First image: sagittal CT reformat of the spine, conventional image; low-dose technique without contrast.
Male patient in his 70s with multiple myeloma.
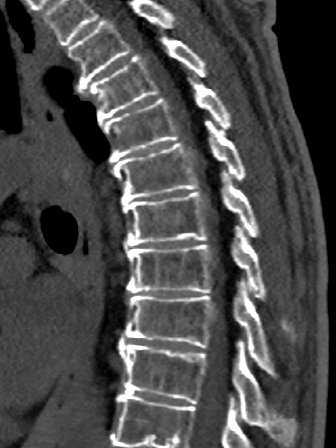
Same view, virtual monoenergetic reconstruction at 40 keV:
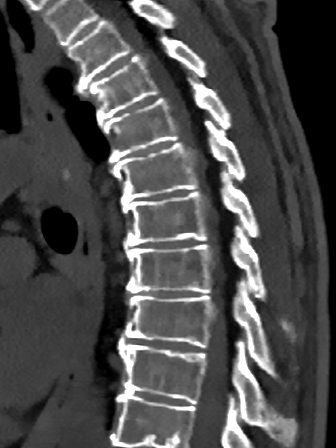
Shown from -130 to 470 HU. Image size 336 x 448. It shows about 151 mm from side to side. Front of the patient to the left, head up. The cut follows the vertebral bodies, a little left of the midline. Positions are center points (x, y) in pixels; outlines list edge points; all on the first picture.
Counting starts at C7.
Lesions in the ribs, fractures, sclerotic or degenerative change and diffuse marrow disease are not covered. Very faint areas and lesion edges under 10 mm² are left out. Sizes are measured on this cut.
The image shows C7 to T10.
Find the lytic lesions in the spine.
- Focal lytic lesion, 5 x 3 mm, at center (122, 95).
- Focal lytic lesion, 17 x 6 mm, outline (132, 402) (138, 403) (141, 406) (141, 409) (135, 417) (135, 430) (129, 436) (123, 436) (123, 428).